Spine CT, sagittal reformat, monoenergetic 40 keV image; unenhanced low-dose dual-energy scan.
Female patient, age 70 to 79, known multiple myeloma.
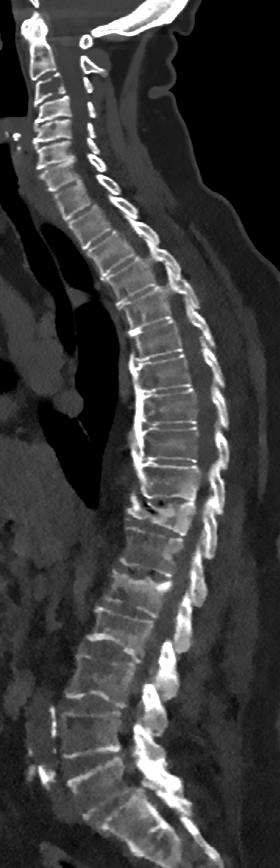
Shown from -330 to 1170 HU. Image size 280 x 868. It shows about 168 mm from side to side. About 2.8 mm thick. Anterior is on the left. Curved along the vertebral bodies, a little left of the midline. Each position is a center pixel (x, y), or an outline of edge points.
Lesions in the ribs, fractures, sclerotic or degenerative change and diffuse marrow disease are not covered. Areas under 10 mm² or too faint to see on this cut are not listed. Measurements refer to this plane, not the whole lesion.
Levels shown: C1 to L5.
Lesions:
| Label | Size on this cut | Position |
|---|---|---|
| osteolytic lesion | 4 mm | in 2 parts (size of the first), center (37, 58) and center (44, 52) |
| osteolytic lesion | 15 mm | center (49, 85) |
| osteolytic lesion | 4 mm | center (52, 126) |
| osteolytic lesion | 4 mm | center (48, 157) |
| osteolytic lesion | 10 mm | center (135, 315) |
| osteolytic lesion | 13 mm | center (149, 377) |
| osteolytic lesion | 21 mm | center (153, 413) |
| osteolytic lesion | 9 mm | center (152, 471) |
| osteolytic lesion | 9 mm | center (159, 505) |
| osteolytic lesion | 9 mm | center (120, 593) |